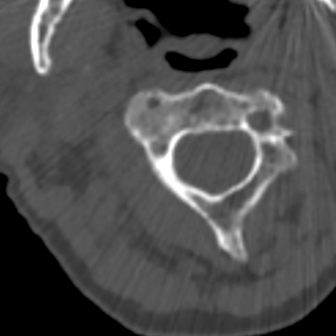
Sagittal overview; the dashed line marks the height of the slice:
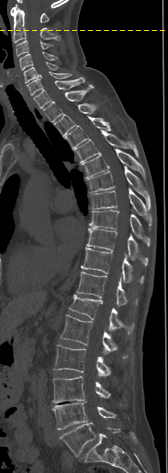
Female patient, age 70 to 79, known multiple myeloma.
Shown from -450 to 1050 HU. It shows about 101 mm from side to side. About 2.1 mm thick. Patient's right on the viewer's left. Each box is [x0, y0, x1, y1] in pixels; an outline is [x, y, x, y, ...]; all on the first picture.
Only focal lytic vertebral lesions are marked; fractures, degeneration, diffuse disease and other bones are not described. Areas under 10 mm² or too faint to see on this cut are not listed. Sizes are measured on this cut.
Top picture: spine CT, axial close-up, standard (polyenergetic) image; low-dose technique without contrast.
This is C2.
The vertebra's cross-section is at [125, 84, 297, 259].
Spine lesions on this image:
9 mm lytic lesion, at [191, 92, 220, 113].
Total: one lytic lesion.